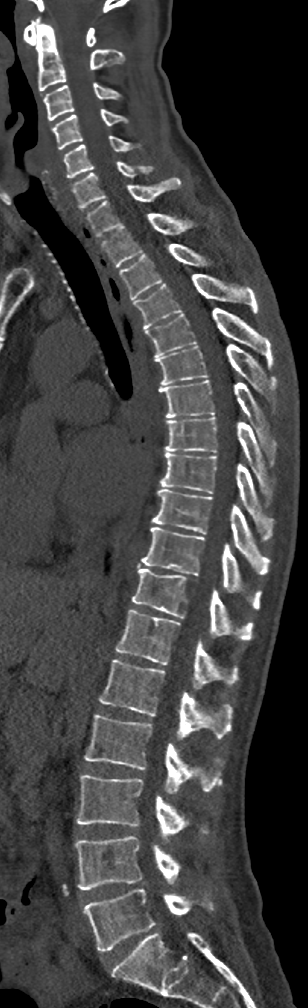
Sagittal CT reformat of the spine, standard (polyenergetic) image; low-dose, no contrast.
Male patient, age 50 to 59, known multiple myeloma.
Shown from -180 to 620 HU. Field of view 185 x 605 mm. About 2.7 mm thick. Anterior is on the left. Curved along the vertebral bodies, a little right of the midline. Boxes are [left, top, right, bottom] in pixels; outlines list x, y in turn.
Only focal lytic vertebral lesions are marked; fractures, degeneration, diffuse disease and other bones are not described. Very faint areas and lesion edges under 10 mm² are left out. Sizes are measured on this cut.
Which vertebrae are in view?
Levels shown: C1 to L5.
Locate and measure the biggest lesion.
20 by 8 mm focal lytic lesion, at [134, 896, 147, 928].
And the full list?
7 by 3 mm focal lytic lesion, at [150, 327, 156, 336].
7 by 5 mm focal lytic lesion, at [184, 424, 191, 434].
9 by 3 mm focal lytic lesion, at [185, 462, 189, 476].
9 by 2 mm focal lytic lesion, at [165, 538, 169, 552].
10 by 8 mm focal lytic lesion, at [148, 582, 162, 595].
8 by 5 mm focal lytic lesion, at [147, 622, 155, 634].
11 by 7 mm focal lytic lesion, at [102, 849, 113, 866].
20 by 8 mm focal lytic lesion, at [134, 896, 147, 928].